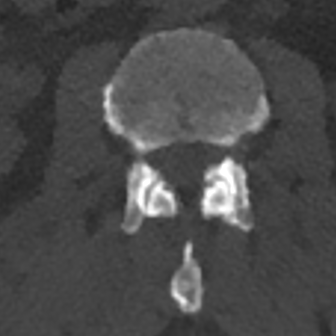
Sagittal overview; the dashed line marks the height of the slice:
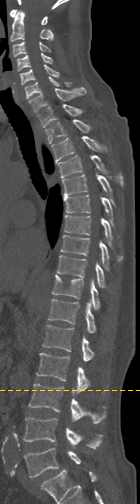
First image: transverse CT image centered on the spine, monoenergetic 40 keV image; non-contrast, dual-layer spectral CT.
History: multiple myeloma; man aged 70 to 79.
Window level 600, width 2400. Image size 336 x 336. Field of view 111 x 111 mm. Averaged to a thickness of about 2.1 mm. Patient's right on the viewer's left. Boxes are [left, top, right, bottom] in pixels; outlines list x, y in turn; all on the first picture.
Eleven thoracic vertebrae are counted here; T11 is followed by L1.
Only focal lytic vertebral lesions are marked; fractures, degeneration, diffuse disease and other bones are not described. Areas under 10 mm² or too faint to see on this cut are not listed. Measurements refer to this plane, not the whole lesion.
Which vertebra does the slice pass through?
The slice cuts parts of L2 and L3.
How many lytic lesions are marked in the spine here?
No lytic lesion was outlined on this cut.